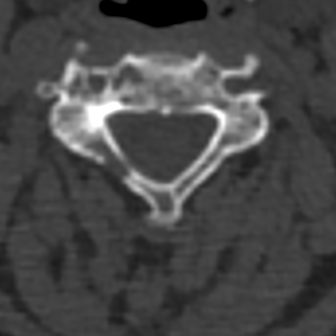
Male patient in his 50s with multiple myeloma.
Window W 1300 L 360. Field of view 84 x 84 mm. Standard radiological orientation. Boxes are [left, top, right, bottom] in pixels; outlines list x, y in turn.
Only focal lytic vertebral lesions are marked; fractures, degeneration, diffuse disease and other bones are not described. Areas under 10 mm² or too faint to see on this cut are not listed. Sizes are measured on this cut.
Axial CT of the spine, zoomed in, conventional reconstruction; low-dose technique without contrast.
Region: cervical spine.
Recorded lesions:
7 by 4 mm lytic lesion, at [116, 67, 142, 83].
In all, one lytic lesion on this image.